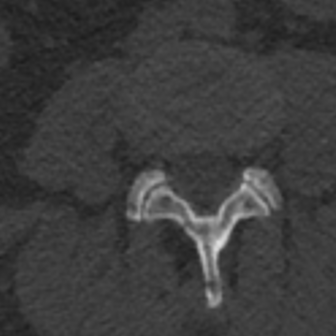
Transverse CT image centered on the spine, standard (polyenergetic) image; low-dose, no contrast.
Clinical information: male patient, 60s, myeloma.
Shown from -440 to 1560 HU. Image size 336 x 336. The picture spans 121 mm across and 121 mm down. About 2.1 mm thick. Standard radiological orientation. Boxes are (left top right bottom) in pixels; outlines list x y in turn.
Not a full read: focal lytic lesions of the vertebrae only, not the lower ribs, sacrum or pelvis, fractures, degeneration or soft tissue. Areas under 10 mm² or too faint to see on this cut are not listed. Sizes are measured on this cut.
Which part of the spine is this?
The slice lies in the lumbar spine.
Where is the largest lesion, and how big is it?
No focal lytic lesion is marked on this image.